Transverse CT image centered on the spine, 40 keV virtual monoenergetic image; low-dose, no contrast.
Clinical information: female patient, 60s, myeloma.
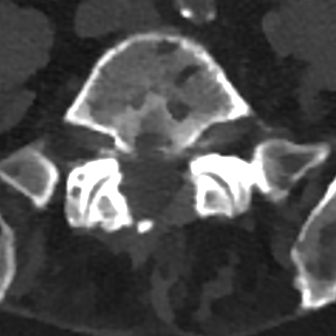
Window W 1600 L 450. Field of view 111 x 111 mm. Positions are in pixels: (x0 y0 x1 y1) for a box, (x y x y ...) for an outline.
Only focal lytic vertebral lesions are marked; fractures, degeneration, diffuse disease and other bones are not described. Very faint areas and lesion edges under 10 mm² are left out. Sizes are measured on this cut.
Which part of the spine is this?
Region: lumbar spine.
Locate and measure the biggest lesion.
10 x 4 mm focal osteolytic lesion, outline (189 65 197 65 199 69 181 87 177 86 175 78 178 72).
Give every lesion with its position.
7 x 4 mm focal osteolytic lesion, at (155 43 175 55).
8 x 6 mm focal osteolytic lesion, at (169 100 191 121).
10 x 4 mm focal osteolytic lesion, outline (189 65 197 65 199 69 181 87 177 86 175 78 178 72).